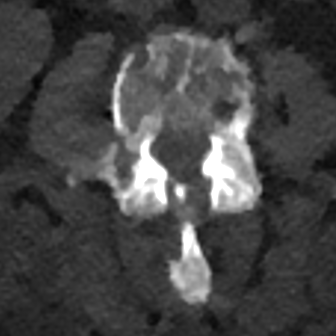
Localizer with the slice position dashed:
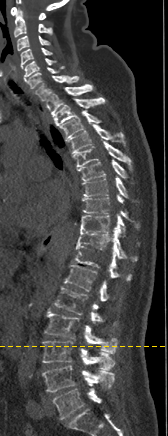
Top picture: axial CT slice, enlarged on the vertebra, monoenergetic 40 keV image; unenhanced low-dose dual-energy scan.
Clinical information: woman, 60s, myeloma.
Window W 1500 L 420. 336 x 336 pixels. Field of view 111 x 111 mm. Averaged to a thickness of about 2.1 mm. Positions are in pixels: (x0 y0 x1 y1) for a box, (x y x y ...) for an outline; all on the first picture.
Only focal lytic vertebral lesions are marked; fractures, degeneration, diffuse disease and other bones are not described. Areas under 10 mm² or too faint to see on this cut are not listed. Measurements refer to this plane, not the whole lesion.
Levels in the slice: L2 and L3.
L3 lies at (70 33 261 208).
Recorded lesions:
- 11 by 6 mm focal lytic lesion, at (129 45 149 77).
- 18 by 8 mm focal lytic lesion, in 4 parts (size of the first), outline (173 40 187 46 187 57 181 72 175 79 175 84 166 93 162 93 153 81 164 78 167 69 167 53), (212 96 240 119), (212 68 240 92) and (185 72 205 91).